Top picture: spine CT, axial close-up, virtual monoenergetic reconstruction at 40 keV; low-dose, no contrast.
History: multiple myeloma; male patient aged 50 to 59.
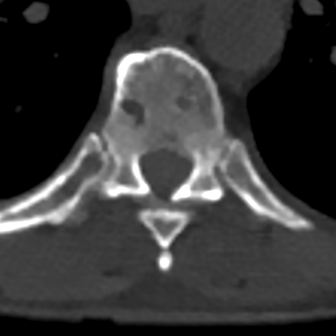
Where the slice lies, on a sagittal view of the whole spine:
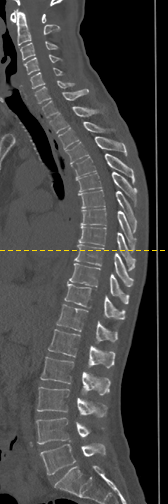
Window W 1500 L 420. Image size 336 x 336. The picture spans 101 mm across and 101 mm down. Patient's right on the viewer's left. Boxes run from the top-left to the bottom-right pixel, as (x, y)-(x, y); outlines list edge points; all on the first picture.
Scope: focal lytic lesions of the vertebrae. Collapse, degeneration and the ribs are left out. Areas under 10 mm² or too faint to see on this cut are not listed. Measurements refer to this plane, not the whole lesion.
The slice cuts parts of T8 and T9.
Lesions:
| Finding | Size | Location |
|---|---|---|
| focal lytic lesion | 9 x 5 mm | (123, 100)-(143, 123) |
| focal lytic lesion | 10 x 4 mm | in 2 parts (size of the first), (199, 94)-(213, 126) and (176, 97)-(189, 108) |